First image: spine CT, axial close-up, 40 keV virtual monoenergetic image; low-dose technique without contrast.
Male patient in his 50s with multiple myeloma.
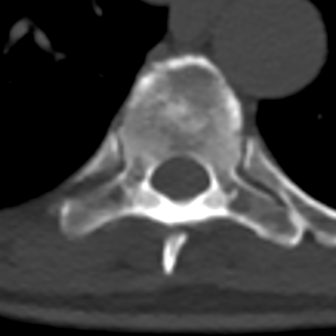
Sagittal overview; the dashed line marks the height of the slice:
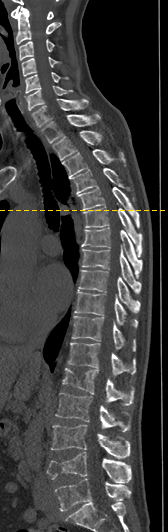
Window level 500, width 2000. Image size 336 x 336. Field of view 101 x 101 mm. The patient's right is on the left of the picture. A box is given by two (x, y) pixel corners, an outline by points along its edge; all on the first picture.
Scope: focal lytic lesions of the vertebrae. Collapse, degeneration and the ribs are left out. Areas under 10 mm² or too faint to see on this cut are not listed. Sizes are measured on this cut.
Levels in the slice: T5 and T6.
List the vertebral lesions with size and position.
[{"label": "lytic lesion", "size": "0.4 x 0.4 cm", "location": "(108, 188)-(121, 200)"}]